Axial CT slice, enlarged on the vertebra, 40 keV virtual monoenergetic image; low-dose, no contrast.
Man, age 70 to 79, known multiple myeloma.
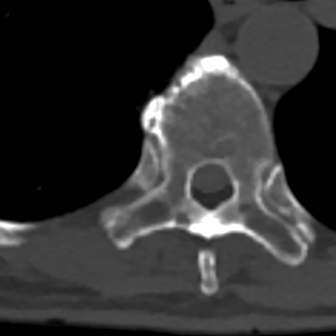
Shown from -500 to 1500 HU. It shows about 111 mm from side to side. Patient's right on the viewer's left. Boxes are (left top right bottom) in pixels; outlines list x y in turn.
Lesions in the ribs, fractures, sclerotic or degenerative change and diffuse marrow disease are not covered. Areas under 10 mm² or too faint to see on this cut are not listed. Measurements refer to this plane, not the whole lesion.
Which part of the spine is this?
Thoracic spine.
The slice cuts parts of T6 and T7.
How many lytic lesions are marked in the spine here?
No lytic lesion was outlined on this cut.